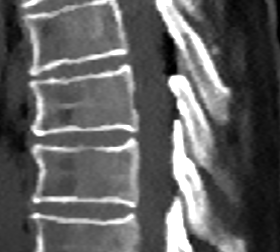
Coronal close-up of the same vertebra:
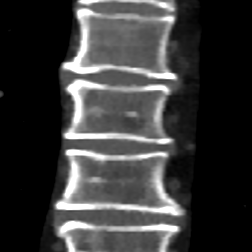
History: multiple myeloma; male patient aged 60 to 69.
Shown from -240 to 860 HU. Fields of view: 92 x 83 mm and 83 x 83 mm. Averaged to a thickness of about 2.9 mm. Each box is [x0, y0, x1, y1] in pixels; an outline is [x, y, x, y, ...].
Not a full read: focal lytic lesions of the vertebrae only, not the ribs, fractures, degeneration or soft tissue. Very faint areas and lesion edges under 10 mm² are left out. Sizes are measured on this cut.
Two enlarged CT reformats of a vertebra, sagittal then coronal, monoenergetic 40 keV image; low-dose, no contrast.
The pictures show the thoracic spine.
Centered on T8. Neighbors in view: T6, T7, T9 and T10.
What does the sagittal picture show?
0.6 x 0.4 cm osteolytic lesion, at [60, 109, 71, 124].
Partly shown osteolytic lesion, at [42, 222, 63, 251].
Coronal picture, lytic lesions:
0.5 x 0.4 cm osteolytic lesion, at [78, 238, 91, 249].